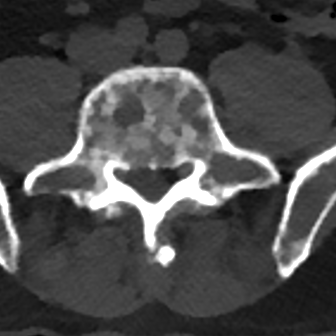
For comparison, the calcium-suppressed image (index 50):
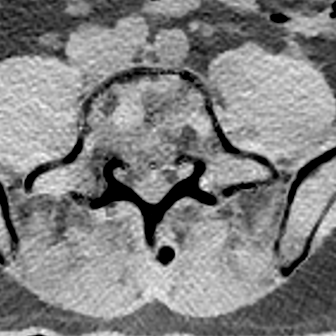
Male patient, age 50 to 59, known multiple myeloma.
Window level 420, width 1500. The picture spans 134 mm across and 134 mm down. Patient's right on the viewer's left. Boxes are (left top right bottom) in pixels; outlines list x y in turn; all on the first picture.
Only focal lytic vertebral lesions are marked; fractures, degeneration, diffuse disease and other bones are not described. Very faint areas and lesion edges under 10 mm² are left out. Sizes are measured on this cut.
Top picture: spine CT, axial close-up, monoenergetic 40 keV image; low-dose technique without contrast.
Region: lumbar spine.
The slice cuts parts of L4 and L5.
Vertebra: (25 67 278 249).
Spine lesions on this image:
13 mm focal osteolytic lesion, in 2 parts (size of the first), (39 170 71 185) and (83 133 97 154). 19 mm focal osteolytic lesion, in 3 parts (size of the first), (113 85 144 128), (89 94 105 121) and (153 82 174 101). 33 mm focal osteolytic lesion, in 3 parts (size of the first), outline (188 146 199 148 206 146 214 153 237 160 248 160 260 166 264 175 248 181 218 183 211 176 207 176 210 157 190 157), outline (148 132 156 132 157 137 166 146 173 144 174 153 161 166 158 165 156 157 152 157 147 166 133 166 137 160 136 158 128 159 125 154 129 148 136 151 150 150 151 135) and (177 89 207 135).
Summary: three focal osteolytic lesions. The largest measures 33 mm.